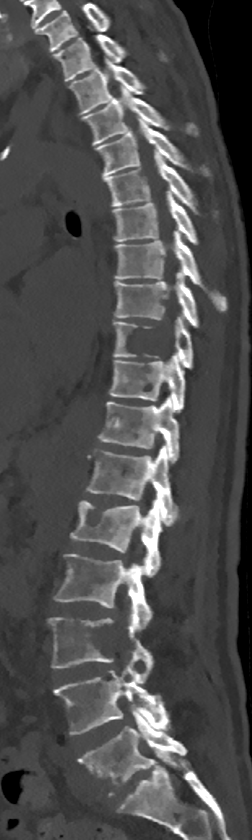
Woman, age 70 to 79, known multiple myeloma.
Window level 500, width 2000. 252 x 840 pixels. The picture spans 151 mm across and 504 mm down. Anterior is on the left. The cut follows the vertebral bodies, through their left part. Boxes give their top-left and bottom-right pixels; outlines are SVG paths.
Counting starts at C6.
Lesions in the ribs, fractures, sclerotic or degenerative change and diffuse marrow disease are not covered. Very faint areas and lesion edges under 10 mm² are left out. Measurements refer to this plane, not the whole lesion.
Sagittal CT reformat of the spine, virtual monoenergetic reconstruction at 40 keV; unenhanced low-dose dual-energy scan.
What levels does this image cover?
Levels shown: C6 to L5.
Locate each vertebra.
C6: x1=24 y1=0 x2=60 y2=28; C7: x1=36 y1=3 x2=108 y2=51; T1: x1=53 y1=35 x2=125 y2=81; T2: x1=70 y1=63 x2=142 y2=113; T3: x1=83 y1=88 x2=163 y2=144; T4: x1=96 y1=120 x2=209 y2=175; T5: x1=104 y1=151 x2=194 y2=205; T6: x1=114 y1=192 x2=197 y2=242; T7: x1=115 y1=233 x2=226 y2=310; T8: x1=115 y1=272 x2=198 y2=325; T9: x1=114 y1=319 x2=192 y2=367; T10: x1=110 y1=355 x2=184 y2=411; T11: x1=98 y1=397 x2=179 y2=462; T12: x1=87 y1=446 x2=176 y2=525; L1: x1=70 y1=499 x2=160 y2=577; L2: x1=53 y1=554 x2=152 y2=629; L3: x1=48 y1=618 x2=152 y2=683; L4: x1=54 y1=668 x2=169 y2=733; L5: x1=79 y1=710 x2=186 y2=782
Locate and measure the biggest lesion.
3.2 x 1.8 cm lytic lesion, outline M157 325H173L172 342L158 344L152 348V353L137 355L127 351L125 346L127 335L133 329L139 326L151 328Z.
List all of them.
- 0.6 x 0.4 cm lytic lesion, at x1=99 y1=126 x2=106 y2=133.
- 0.7 x 0.4 cm lytic lesion, at x1=112 y1=151 x2=118 y2=161.
- 0.6 x 0.5 cm lytic lesion, at x1=117 y1=183 x2=124 y2=191.
- 3.2 x 1.8 cm lytic lesion, outline M157 325H173L172 342L158 344L152 348V353L137 355L127 351L125 346L127 335L133 329L139 326L151 328Z.
- 0.5 x 0.4 cm lytic lesion, at x1=180 y1=338 x2=186 y2=346.
- 0.7 x 0.5 cm lytic lesion, at x1=143 y1=383 x2=152 y2=390.
- 0.6 x 0.3 cm lytic lesion, at x1=122 y1=466 x2=127 y2=475.
- 1.7 x 1.1 cm lytic lesion, at x1=86 y1=509 x2=111 y2=529.
- 0.8 x 0.5 cm lytic lesion, at x1=88 y1=628 x2=95 y2=640.
- 0.7 x 0.5 cm lytic lesion, at x1=135 y1=661 x2=143 y2=672.
- 0.5 x 0.4 cm lytic lesion, at x1=103 y1=674 x2=111 y2=680.
- 1.1 x 0.6 cm lytic lesion, at x1=109 y1=751 x2=127 y2=761.